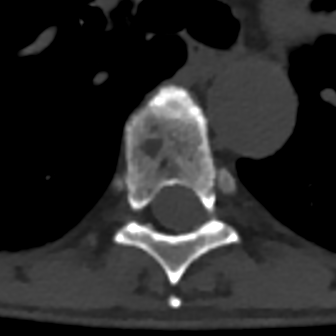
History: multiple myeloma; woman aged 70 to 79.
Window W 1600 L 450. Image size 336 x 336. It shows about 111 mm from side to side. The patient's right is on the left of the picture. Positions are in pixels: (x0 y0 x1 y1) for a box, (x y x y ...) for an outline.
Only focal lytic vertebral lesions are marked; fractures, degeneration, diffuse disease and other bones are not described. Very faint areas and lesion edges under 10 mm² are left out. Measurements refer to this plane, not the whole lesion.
Transverse CT image centered on the spine, monoenergetic 40 keV image; unenhanced low-dose dual-energy scan.
Thoracic spine.
The vertebra's cross-section is at (115 89 237 282).
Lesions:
Osteolytic lesion, 8 x 6 mm, outline (148 139 162 140 162 146 154 157 146 155 141 147 141 144). Osteolytic lesion, 7 x 5 mm, at (159 159 179 177).
Total: two osteolytic lesions.